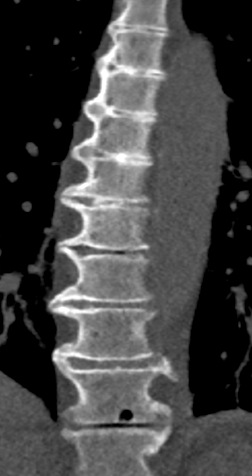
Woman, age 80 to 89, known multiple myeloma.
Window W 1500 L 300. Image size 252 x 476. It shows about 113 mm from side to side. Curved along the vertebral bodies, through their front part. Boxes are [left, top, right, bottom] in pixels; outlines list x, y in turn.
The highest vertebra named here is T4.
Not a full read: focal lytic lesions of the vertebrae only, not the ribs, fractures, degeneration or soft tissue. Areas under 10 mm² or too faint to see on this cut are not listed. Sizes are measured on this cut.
Coronal reconstruction of a spine CT, conventional reconstruction; low-dose, no contrast.
Vertebrae in view: T4 to L1.
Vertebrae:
T4: [111, 0, 167, 30]; T5: [98, 29, 165, 72]; T6: [84, 65, 163, 116]; T7: [72, 111, 155, 160]; T8: [65, 157, 150, 202]; T9: [62, 199, 147, 249]; T10: [49, 247, 150, 305]; T11: [52, 306, 172, 372]; T12: [57, 362, 169, 422]; L1: [63, 427, 169, 475]
Recorded lesions:
No lytic lesion was outlined on this cut.